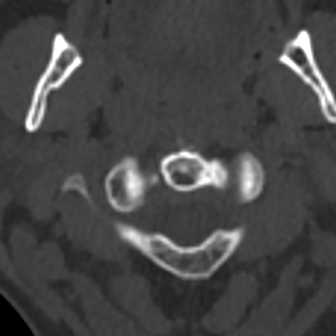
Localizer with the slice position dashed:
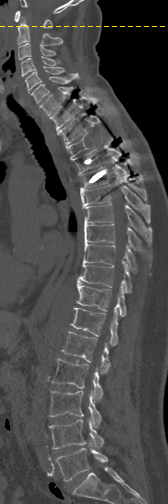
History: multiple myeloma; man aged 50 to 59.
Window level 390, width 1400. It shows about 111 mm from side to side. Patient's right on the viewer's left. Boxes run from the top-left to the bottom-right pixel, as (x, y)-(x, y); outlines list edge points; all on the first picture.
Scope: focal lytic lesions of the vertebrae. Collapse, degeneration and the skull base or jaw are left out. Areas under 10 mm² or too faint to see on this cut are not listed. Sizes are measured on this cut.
Top picture: axial CT slice, enlarged on the vertebra, conventional image; unenhanced low-dose dual-energy scan.
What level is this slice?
The slice cuts parts of C1 and C2.
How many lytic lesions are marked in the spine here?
One focal lytic lesion.
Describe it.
0.7 x 0.4 cm focal lytic lesion, at (175, 171)-(193, 184).